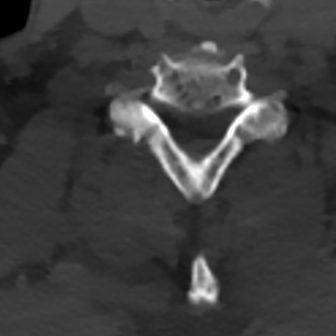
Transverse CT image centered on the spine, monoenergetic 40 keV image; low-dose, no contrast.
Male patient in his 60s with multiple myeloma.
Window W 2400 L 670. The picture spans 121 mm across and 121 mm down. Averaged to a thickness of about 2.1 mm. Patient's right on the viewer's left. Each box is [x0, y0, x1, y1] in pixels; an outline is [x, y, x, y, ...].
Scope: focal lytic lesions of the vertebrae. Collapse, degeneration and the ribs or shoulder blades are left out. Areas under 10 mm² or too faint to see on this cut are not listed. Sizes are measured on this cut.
Region: cervical and thoracic spine.
Levels in the slice: C6, C7 and T1.
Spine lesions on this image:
| Label | Size on this cut | Position |
|---|---|---|
| osteolytic lesion | 6 mm | [227, 69, 240, 84] |